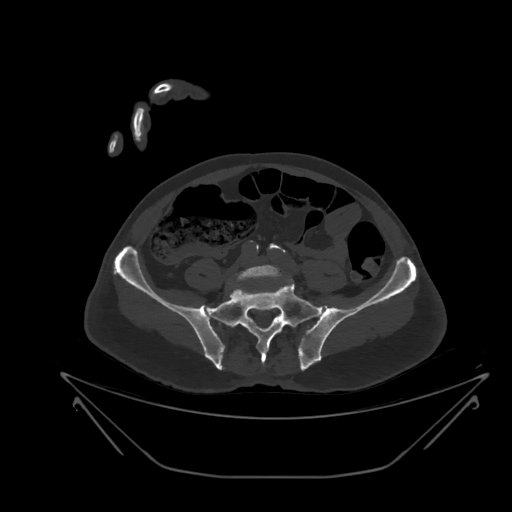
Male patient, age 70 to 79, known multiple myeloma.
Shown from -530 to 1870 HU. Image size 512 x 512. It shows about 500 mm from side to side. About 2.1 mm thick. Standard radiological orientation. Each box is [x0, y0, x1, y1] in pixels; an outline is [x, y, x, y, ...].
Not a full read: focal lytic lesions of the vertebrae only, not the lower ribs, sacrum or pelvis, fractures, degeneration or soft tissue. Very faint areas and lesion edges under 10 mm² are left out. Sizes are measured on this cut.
Axial CT slice of the trunk, monoenergetic 40 keV image; unenhanced low-dose dual-energy scan.
Region: lumbar spine.
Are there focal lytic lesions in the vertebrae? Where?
No lytic lesion was outlined on this cut.